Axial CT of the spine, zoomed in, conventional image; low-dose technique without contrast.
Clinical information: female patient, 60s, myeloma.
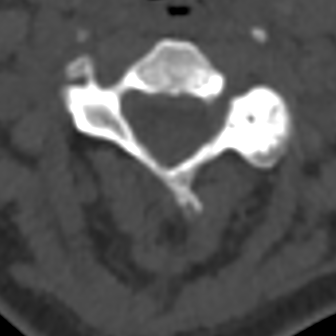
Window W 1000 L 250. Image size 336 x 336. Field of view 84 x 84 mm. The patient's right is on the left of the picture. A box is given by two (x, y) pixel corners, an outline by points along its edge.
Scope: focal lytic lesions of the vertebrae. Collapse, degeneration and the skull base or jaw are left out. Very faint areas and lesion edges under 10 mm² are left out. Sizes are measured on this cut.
The slice lies in the cervical spine.
The slice cuts parts of C3 and C4.
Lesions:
No lytic lesion is recorded on this cut.